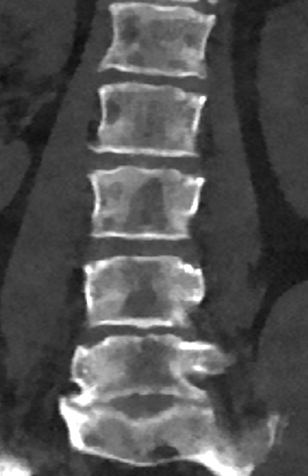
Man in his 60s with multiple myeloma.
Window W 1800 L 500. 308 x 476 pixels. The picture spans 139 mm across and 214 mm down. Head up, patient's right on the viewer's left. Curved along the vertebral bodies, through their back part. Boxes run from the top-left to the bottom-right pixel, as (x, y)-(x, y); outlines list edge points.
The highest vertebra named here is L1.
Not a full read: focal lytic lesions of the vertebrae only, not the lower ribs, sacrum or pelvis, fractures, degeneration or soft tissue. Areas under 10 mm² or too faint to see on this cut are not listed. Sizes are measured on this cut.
Coronal CT reformat of the spine, virtual monoenergetic reconstruction at 40 keV; low-dose technique without contrast.
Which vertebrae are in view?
Vertebrae in view: L1 to L5.
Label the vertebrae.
L1: (99, 2)-(214, 77); L2: (89, 83)-(205, 156); L3: (88, 167)-(203, 239); L4: (85, 255)-(203, 326); L5: (70, 335)-(228, 405)
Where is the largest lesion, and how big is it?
27 x 20 mm lytic lesion, outline (148, 341) (156, 341) (170, 347) (167, 352) (160, 354) (162, 363) (158, 367) (161, 374) (168, 371) (175, 381) (174, 383) (163, 385) (151, 381) (121, 382) (130, 377) (127, 373) (129, 366) (139, 365) (137, 354) (142, 351) (142, 343).
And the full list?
- 9 x 7 mm lytic lesion, at (123, 23)-(137, 43).
- 9 x 4 mm lytic lesion, at (127, 57)-(145, 65).
- 10 x 7 mm lytic lesion, at (105, 102)-(120, 123).
- 6 x 5 mm lytic lesion, at (103, 217)-(113, 229).
- 24 x 12 mm lytic lesion, at (137, 178)-(166, 229).
- 22 x 17 mm lytic lesion, at (123, 275)-(162, 317).
- 27 x 20 mm lytic lesion, outline (148, 341) (156, 341) (170, 347) (167, 352) (160, 354) (162, 363) (158, 367) (161, 374) (168, 371) (175, 381) (174, 383) (163, 385) (151, 381) (121, 382) (130, 377) (127, 373) (129, 366) (139, 365) (137, 354) (142, 351) (142, 343).